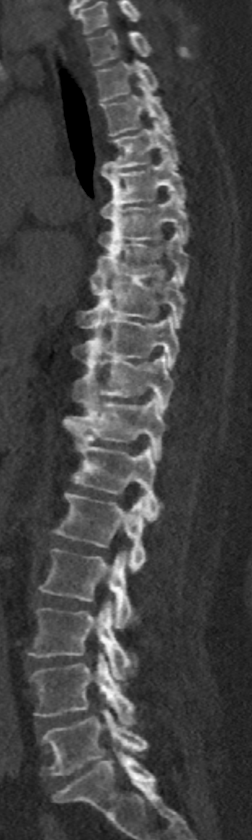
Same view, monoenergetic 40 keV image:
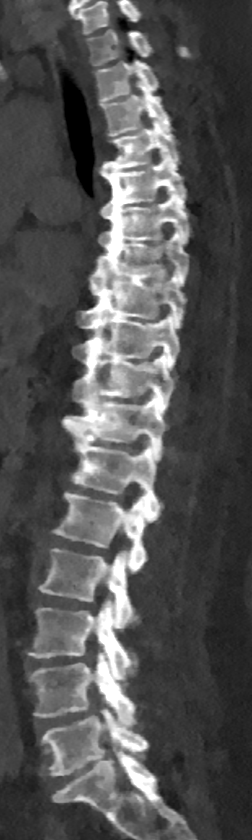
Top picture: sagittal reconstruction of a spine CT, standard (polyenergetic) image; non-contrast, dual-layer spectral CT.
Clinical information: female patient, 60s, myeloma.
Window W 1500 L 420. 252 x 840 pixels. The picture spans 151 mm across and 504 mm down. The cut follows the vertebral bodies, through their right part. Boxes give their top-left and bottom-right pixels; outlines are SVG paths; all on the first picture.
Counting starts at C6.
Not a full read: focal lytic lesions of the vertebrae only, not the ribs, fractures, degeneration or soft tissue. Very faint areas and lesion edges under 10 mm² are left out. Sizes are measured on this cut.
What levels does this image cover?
Vertebrae in view: C6 to L5.
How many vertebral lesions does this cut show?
Four focal lytic lesions.
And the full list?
- 12 mm focal lytic lesion, at x1=95 y1=365 x2=108 y2=383.
- 5 mm focal lytic lesion, at x1=129 y1=416 x2=136 y2=423.
- 8 mm focal lytic lesion, at x1=107 y1=460 x2=116 y2=472.
- 9 mm focal lytic lesion, at x1=55 y1=678 x2=70 y2=685.